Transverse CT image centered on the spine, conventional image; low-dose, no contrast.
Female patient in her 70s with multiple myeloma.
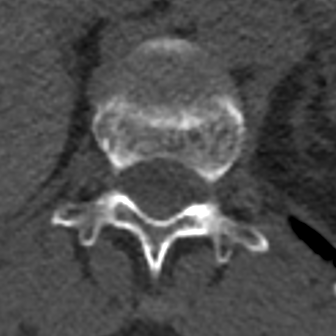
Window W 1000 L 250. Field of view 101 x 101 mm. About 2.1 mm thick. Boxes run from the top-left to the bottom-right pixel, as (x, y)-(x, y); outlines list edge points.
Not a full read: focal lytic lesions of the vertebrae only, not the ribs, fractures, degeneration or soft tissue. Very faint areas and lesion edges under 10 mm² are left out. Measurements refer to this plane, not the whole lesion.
Thoracic spine.
The slice passes through T12.
Spine lesions on this image:
No focal lytic lesion is marked on this image.